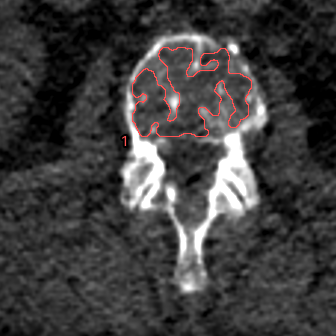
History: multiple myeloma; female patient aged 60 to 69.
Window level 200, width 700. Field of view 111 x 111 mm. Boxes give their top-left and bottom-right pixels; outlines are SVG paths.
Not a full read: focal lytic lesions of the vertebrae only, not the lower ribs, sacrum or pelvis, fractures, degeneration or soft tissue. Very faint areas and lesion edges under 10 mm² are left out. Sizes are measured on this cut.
Transverse CT image centered on the spine, standard (polyenergetic) image; unenhanced low-dose dual-energy scan.
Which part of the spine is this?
The slice lies in the lumbar spine.
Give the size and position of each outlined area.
1. Focal lytic lesion, 41 by 29 mm, outline M163 48L191 50L187 77L214 71L218 60L202 64L201 58L224 49L227 72L250 81L244 97L247 114L235 126L229 124L236 108L221 79L213 89L220 99L217 114L205 106L197 108L205 135H160L157 121L142 135L133 114L147 95L136 96L133 84L144 70L152 72L164 90L167 121L177 117L180 105V93L159 55Z.